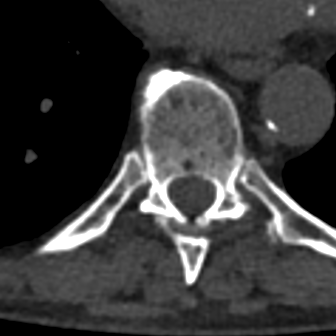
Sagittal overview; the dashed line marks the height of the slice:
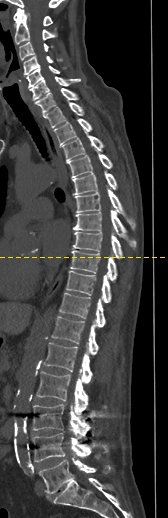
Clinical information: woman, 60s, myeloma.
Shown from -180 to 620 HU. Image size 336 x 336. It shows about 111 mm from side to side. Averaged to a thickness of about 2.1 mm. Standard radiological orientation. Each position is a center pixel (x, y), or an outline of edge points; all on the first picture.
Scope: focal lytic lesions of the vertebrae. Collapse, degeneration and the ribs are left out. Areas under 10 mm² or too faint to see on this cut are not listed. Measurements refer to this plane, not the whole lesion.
First image: spine CT, axial close-up, conventional image; non-contrast, dual-layer spectral CT.
The slice cuts parts of T8 and T9.
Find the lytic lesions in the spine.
5 x 4 mm lytic lesion, at center (175, 101). 5 x 3 mm lytic lesion, at center (228, 149).
Summary: two lytic lesions.